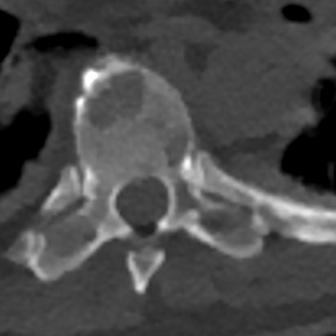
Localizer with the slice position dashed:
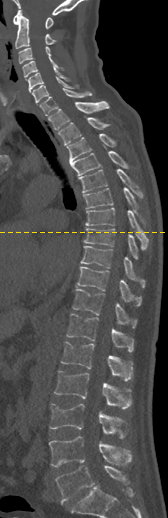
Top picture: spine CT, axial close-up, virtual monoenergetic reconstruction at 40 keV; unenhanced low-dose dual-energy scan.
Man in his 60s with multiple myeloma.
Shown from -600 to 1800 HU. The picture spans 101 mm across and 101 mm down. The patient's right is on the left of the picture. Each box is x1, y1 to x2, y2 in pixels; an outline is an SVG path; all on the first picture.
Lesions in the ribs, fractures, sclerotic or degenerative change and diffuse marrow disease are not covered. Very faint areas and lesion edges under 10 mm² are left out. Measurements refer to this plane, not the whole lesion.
The slice cuts parts of T7 and T8.
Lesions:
21 by 12 mm lytic lesion, at x1=90 y1=72 x2=141 y2=129. 11 by 6 mm lytic lesion, at x1=165 y1=134 x2=187 y2=165.
In all, two lytic lesions on this image. Largest: 21 by 12 mm.